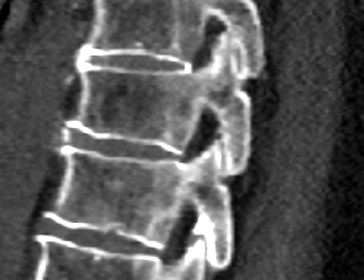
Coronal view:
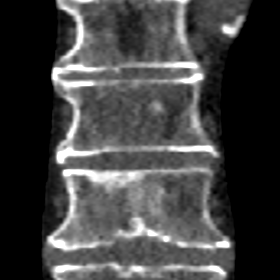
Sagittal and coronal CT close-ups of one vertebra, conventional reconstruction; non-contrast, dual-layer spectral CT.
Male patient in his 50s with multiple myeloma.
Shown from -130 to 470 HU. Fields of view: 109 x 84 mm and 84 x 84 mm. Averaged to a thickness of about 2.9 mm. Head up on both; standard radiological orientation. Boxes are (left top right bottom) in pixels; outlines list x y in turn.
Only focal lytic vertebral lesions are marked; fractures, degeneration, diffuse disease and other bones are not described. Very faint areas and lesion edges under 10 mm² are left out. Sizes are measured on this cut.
Region: thoracic spine.
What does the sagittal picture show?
Focal osteolytic lesion, 13 by 5 mm, outline (119 85 124 85 126 91 114 100 115 112 112 121 105 122 101 113 104 98); mean about -20 HU.
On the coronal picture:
Focal osteolytic lesion, partly visible, seen as 2 separate areas, outline (126 0 136 9 143 11 141 20 144 24 144 48 139 54 125 54 119 50 109 23 112 20 112 8 116 7 123 11) and (86 16 105 30); mean about -40 HU. 10 by 4 mm focal osteolytic lesion, outline (172 106 179 110 179 114 174 118 176 130 167 138 164 134 164 124 168 110). 4 by 4 mm focal osteolytic lesion, at (178 198 192 211).
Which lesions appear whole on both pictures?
The lesion at (101 85 126 122) (sagittal) is the one at (164 106 179 138) (coronal): 8 mm front to back, 5 mm side to side, 11 mm tall.